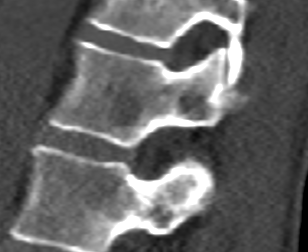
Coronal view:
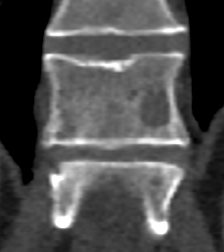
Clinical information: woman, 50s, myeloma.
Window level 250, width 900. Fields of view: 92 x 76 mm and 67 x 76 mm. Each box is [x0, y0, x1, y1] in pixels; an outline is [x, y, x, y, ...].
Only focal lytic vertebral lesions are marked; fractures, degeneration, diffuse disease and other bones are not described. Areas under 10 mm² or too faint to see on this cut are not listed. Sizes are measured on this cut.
Two enlarged CT reformats of a vertebra, sagittal then coronal, standard (polyenergetic) image; low-dose, no contrast.
The pictures show the thoracic and lumbar spine.
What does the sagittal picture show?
Osteolytic lesion, 14 mm, at [104, 85, 139, 125].
Osteolytic lesion, 8 mm, at [178, 96, 202, 111].
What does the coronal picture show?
- Osteolytic lesion, partly visible, at [105, 0, 120, 18].
- Osteolytic lesion, 12 mm, at [141, 90, 169, 126].
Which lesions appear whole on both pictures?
The lesion at [104, 85, 139, 125] (sagittal) is the one at [141, 90, 169, 126] (coronal): 11 mm front to back, 8 mm side to side, 12 mm tall.